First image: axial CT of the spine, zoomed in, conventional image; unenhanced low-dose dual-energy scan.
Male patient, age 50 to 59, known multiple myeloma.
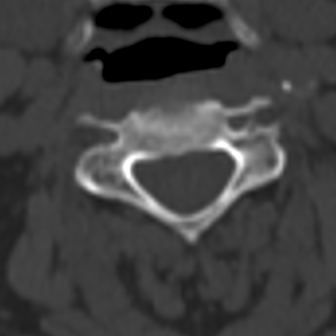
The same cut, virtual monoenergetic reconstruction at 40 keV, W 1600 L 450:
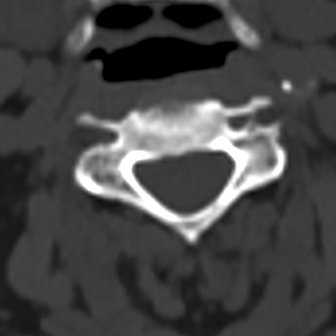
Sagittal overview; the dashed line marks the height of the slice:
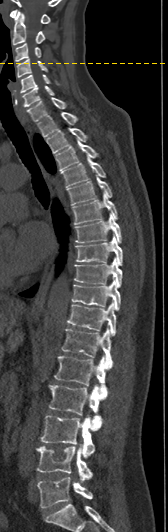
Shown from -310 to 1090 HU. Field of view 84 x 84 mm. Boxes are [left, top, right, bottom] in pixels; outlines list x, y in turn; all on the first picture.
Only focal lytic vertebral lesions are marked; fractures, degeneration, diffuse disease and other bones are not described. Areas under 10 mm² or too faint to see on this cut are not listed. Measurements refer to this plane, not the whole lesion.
Level: C4.
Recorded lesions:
No focal lytic lesion is marked on this image.